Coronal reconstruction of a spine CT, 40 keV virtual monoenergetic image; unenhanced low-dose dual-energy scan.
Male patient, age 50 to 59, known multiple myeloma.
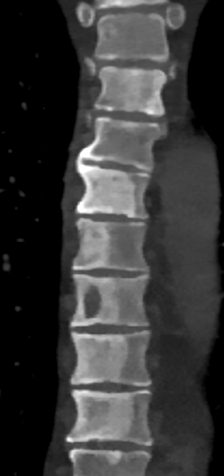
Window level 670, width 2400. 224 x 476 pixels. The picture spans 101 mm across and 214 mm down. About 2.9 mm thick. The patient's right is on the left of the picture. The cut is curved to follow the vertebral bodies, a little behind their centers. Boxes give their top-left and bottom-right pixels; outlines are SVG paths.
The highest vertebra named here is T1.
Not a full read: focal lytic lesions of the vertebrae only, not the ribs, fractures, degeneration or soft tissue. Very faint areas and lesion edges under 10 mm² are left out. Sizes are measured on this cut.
Vertebrae in view: T1 to T10.
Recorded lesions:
| Label | Size on this cut | Position |
|---|---|---|
| focal osteolytic lesion | 14 by 8 mm | x1=84 y1=286 x2=101 y2=317 |